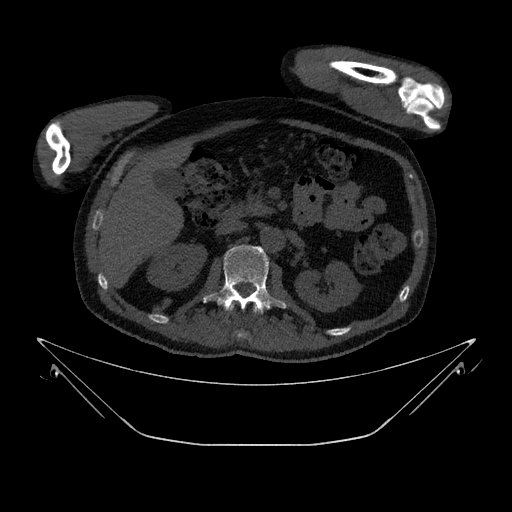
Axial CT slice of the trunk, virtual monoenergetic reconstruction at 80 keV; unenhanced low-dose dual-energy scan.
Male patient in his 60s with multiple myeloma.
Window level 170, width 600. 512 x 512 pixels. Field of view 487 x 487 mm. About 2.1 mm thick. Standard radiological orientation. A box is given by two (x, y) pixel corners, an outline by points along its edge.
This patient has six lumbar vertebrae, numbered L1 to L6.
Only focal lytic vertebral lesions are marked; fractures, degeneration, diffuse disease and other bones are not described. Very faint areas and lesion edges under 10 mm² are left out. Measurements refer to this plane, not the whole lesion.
The slice lies in the lumbar spine.
The vertebra's cross-section is at (204, 245)-(285, 311).
Recorded lesions:
No focal lytic lesion is marked on this image.